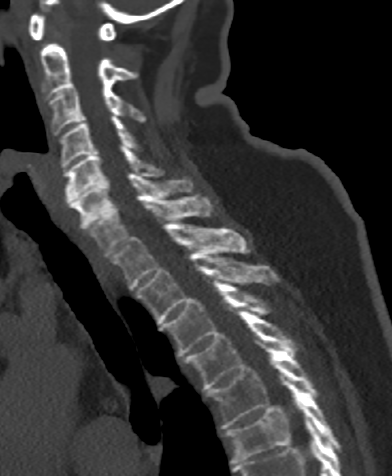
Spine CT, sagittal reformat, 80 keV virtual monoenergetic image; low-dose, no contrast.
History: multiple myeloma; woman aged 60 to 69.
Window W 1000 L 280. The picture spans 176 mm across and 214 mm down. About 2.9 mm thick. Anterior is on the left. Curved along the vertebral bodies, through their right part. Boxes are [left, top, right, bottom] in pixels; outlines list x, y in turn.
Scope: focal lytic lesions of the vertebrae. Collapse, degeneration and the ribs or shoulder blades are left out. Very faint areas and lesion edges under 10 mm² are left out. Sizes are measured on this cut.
The image shows C1 to T7.
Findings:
[{"label": "osteolytic lesion", "size": "6 x 3 mm", "location": "[46, 57, 55, 67]"},
{"label": "osteolytic lesion", "size": "12 x 5 mm", "location": "[144, 291, 164, 312]"},
{"label": "osteolytic lesion", "size": "9 x 8 mm", "location": "[205, 360, 224, 377]"},
{"label": "osteolytic lesion", "size": "10 x 5 mm", "location": "[231, 385, 250, 404]"},
{"label": "osteolytic lesion", "size": "10 x 6 mm", "location": "[244, 434, 265, 448]"}]